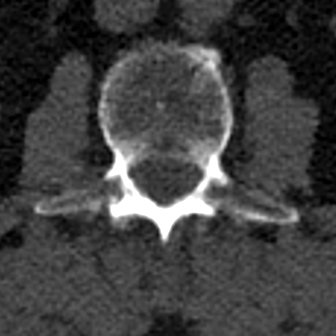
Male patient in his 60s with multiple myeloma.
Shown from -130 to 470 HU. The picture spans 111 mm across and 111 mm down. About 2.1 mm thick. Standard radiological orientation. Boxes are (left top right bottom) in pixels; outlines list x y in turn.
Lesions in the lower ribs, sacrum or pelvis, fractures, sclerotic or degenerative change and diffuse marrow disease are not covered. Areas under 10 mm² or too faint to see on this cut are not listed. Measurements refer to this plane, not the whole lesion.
Axial CT of the spine, zoomed in, virtual monoenergetic reconstruction at 80 keV; low-dose, no contrast.
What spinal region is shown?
The slice lies in the lumbar spine.
Vertebra: (36 46 296 237).
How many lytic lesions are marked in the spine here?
One focal lytic lesion.
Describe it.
15 x 9 mm focal lytic lesion, at (165 90 200 121).